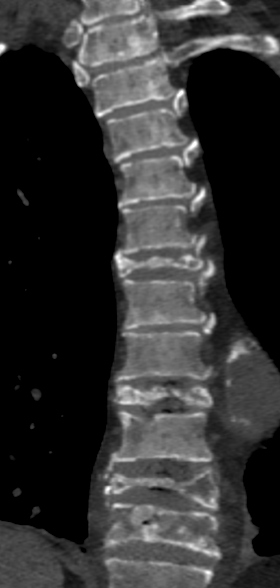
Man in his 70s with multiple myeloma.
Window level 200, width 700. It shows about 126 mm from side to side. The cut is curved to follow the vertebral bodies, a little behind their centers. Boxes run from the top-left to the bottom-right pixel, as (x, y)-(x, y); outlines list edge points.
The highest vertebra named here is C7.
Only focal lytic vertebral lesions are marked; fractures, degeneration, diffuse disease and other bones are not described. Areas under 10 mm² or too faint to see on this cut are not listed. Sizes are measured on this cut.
Coronal reconstruction of a spine CT, virtual monoenergetic reconstruction at 120 keV; non-contrast, dual-layer spectral CT.
The image shows C7 to L1.
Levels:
C7: (81, 0)-(144, 24)
T1: (77, 15)-(156, 66)
T2: (92, 58)-(173, 116)
T3: (107, 109)-(187, 160)
T4: (120, 156)-(195, 204)
T5: (123, 205)-(195, 253)
T6: (116, 254)-(200, 274)
T7: (125, 280)-(202, 327)
T8: (118, 331)-(206, 378)
T9: (116, 386)-(213, 405)
T10: (110, 412)-(211, 462)
T11: (105, 469)-(217, 507)
T12: (105, 503)-(219, 557)
L1: (105, 558)-(213, 587)
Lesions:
Focal osteolytic lesion, 0.5 x 0.3 cm, at (138, 23)-(145, 34).
Focal osteolytic lesion, 0.5 x 0.3 cm, at (119, 142)-(128, 151).
Focal osteolytic lesion, 0.6 x 0.4 cm, at (127, 175)-(135, 187).
Focal osteolytic lesion, 1.0 x 0.6 cm, at (127, 214)-(145, 234).
Focal osteolytic lesion, 1.0 x 0.4 cm, at (131, 420)-(140, 441).
Focal osteolytic lesion, 1.1 x 0.8 cm, at (188, 478)-(211, 495).
Focal osteolytic lesion, 0.5 x 0.3 cm, at (125, 522)-(132, 530).
Focal osteolytic lesion, 1.1 x 0.8 cm, at (189, 518)-(208, 535).
Focal osteolytic lesion, partly visible, at (174, 582)-(185, 587).